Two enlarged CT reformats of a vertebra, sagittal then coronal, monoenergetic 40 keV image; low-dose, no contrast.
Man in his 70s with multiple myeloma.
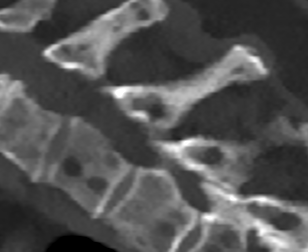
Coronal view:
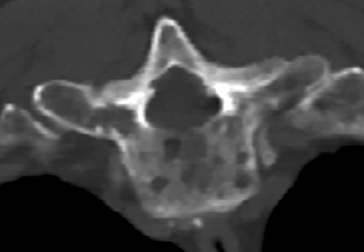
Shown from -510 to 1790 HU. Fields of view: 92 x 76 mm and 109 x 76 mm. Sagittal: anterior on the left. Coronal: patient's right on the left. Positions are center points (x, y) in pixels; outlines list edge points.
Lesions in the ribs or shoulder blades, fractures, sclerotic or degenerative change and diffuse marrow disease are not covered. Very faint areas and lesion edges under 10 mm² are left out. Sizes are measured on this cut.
Cervical and thoracic spine.
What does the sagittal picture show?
[{"label": "lytic lesion", "size": "6 mm", "location": "center (72, 166)"},
{"label": "lytic lesion", "size": "6 mm", "location": "center (96, 184)"},
{"label": "lytic lesion", "size": "partly shown", "location": "center (221, 241)"}]
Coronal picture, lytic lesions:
[{"label": "lytic lesion", "size": "12 mm", "location": "center (113, 121)"},
{"label": "lytic lesion", "size": "6 mm", "location": "center (158, 184)"},
{"label": "lytic lesion", "size": "7 mm", "location": "in 2 parts (size of the first), center (172, 149) and center (187, 176)"},
{"label": "lytic lesion", "size": "5 mm", "location": "in 2 parts (size of the first), center (243, 180) and center (241, 157)"}]
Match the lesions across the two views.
Sagittal center (96, 184) matches coronal center (158, 184).